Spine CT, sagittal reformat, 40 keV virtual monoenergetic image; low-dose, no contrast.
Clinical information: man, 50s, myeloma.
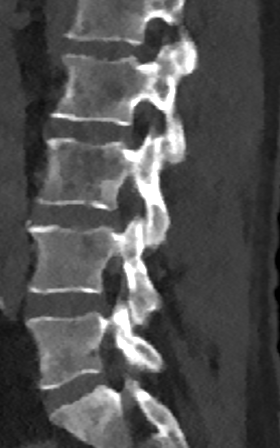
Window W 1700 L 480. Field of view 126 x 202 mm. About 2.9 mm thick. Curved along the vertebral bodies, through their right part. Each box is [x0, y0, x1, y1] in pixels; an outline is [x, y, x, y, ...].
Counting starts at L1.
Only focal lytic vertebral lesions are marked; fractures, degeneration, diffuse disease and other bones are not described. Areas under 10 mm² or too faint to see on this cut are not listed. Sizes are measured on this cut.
Levels shown: L1 to L5.
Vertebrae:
L1: [67, 0, 196, 72]
L2: [52, 45, 185, 162]
L3: [38, 130, 169, 246]
L4: [28, 215, 161, 322]
L5: [27, 303, 161, 389]
Spine lesions on this image:
| Finding | Size | Location |
|---|---|---|
| osteolytic lesion | 1.0 x 0.8 cm | [103, 81, 123, 100] |
| osteolytic lesion | 1.7 x 1.4 cm | in 2 parts (size of the first), outline [97, 150, 102, 150, 101, 156, 104, 159, 104, 162, 102, 164, 102, 172, 100, 175, 95, 176, 91, 182, 86, 179, 82, 158, 78, 155, 74, 160, 74, 163, 78, 167, 71, 169, 73, 161, 69, 157, 73, 152, 82, 153, 84, 151, 89, 151, 93, 153] and [64, 183, 74, 192] |
| osteolytic lesion | 0.6 x 0.4 cm | [82, 237, 91, 247] |